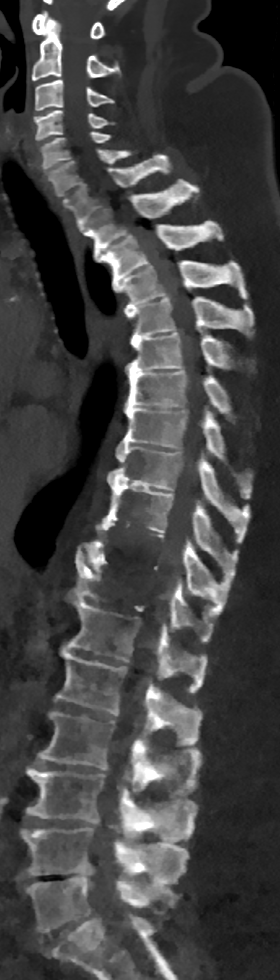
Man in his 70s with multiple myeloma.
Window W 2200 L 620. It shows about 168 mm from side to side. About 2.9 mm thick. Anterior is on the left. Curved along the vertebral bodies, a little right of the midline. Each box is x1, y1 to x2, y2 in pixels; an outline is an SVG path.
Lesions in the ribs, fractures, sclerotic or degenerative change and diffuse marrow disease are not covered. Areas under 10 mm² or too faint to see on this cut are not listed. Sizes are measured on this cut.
Spine CT, sagittal reformat, 40 keV virtual monoenergetic image; non-contrast, dual-layer spectral CT.
The image shows C1 to L5.
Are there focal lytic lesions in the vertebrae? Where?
- 7 mm osteolytic lesion, at x1=141 y1=390 x2=149 y2=399.
- 18 mm osteolytic lesion, at x1=125 y1=450 x2=146 y2=479.
- 22 mm osteolytic lesion, outline M128 489L133 493H136L139 496H141L143 500L150 498V505H147L140 500L136 501L130 512L131 517L128 520L120 518L117 514L120 504L123 502V500L120 497L123 494V492Z.
- 50 mm osteolytic lesion, outline M108 530L159 538L158 556L153 573L148 577L143 604L118 601L125 597L107 593L102 573L108 565L105 558L110 550L105 548Z.
- 10 mm osteolytic lesion, at x1=104 y1=636 x2=115 y2=652.
- 12 mm osteolytic lesion, at x1=114 y1=617 x2=131 y2=626.
- 6 mm osteolytic lesion, at x1=54 y1=782 x2=63 y2=788.
- 7 mm osteolytic lesion, at x1=70 y1=782 x2=81 y2=789.